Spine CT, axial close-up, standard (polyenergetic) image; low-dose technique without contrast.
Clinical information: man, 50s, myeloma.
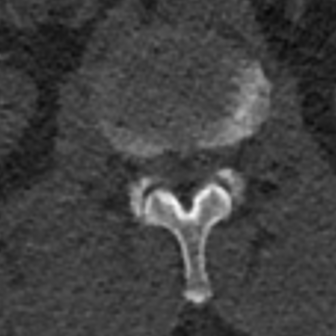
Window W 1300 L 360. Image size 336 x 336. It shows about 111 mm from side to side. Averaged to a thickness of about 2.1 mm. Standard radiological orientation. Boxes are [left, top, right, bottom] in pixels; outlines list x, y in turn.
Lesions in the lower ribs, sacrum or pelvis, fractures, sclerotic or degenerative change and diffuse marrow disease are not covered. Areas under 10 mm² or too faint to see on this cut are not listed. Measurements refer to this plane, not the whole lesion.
The slice lies in the lumbar spine.
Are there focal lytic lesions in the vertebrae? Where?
No lytic lesion was outlined on this cut.